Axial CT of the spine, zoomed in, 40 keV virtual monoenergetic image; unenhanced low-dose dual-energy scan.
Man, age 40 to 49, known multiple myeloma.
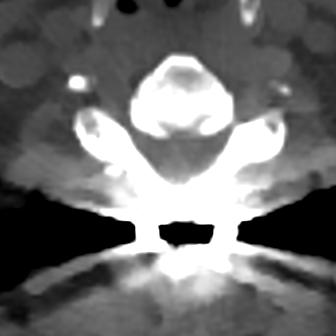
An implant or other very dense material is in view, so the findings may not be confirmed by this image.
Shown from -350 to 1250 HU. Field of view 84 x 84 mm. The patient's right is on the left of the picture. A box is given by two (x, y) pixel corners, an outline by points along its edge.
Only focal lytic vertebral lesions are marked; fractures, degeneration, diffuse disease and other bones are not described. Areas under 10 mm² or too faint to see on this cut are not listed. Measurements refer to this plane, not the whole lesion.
Region: cervical spine.
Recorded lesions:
No focal lytic lesion is marked on this image.